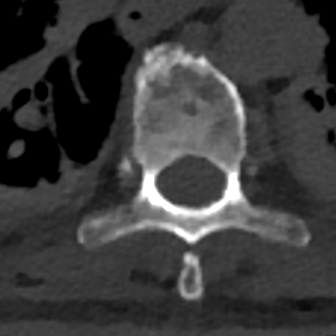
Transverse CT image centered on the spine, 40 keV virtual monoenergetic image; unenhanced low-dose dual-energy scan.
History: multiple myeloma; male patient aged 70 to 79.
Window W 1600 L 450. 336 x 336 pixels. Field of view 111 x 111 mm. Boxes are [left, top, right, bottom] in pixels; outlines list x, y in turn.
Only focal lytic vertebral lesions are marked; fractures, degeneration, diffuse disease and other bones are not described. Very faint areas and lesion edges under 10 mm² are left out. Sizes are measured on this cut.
The slice lies in the thoracic spine.
The slice cuts parts of T7 and T8.
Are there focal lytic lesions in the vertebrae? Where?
| Label | Size on this cut | Position |
|---|---|---|
| osteolytic lesion | 25 by 11 mm | seen as 2 separate areas, of which the first was measured, outline [173, 66, 182, 66, 194, 72, 201, 79, 212, 75, 223, 86, 223, 97, 210, 102, 198, 96, 195, 90, 185, 82, 176, 91, 169, 92, 164, 97, 152, 97, 154, 88, 150, 83, 156, 81, 161, 86, 167, 86, 172, 78] and [184, 104, 195, 115] |